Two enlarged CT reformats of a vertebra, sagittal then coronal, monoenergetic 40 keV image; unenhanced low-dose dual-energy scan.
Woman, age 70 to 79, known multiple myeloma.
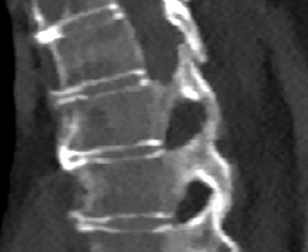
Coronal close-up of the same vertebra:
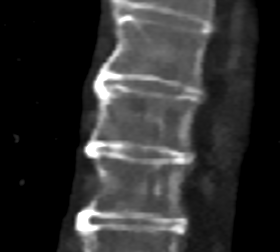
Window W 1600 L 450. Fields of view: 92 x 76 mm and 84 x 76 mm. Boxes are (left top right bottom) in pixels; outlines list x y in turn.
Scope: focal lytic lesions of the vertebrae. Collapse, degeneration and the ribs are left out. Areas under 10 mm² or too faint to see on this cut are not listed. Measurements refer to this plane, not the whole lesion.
Thoracic spine.
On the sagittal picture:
Lytic lesion, partly visible, at (38 0 84 21).
Lytic lesion, 8 x 7 mm, at (81 108 108 131).
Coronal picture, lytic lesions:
Lytic lesion, 7 x 5 mm, at (163 109 181 131).
Lytic lesion, 18 x 15 mm, outline (166 164 171 166 168 181 164 184 158 178 153 185 153 195 158 199 163 187 167 187 168 201 165 211 168 215 142 211 141 207 145 205 149 185 144 181 125 185 121 177 133 172 135 167 142 166 146 172 155 172).
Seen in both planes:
Sagittal (81 108 108 131) matches coronal (163 109 181 131); AP 8 mm, transverse 6 mm, craniocaudal 7 mm.